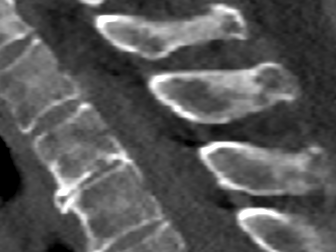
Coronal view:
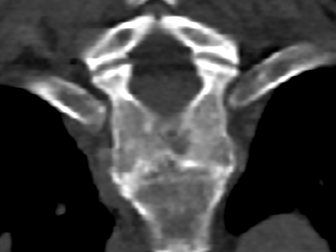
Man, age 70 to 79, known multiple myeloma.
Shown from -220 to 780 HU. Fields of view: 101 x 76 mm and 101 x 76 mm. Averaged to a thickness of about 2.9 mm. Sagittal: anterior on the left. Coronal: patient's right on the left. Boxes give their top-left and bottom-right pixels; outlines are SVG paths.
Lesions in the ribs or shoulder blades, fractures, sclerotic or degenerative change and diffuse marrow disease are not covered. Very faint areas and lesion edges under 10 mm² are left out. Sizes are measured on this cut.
Spine CT, one level in sagittal and coronal reformats, conventional image; low-dose, no contrast.
Region: cervical and thoracic spine.
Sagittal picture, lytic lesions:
0.6 x 0.5 cm focal lytic lesion, at x1=16 y1=106 x2=34 y2=121. 0.5 x 0.3 cm focal lytic lesion, at x1=61 y1=162 x2=76 y2=173. Focal lytic lesion, 1.3 x 0.6 cm, outline M78 130L104 132L106 140L114 142L117 149L101 152L91 139L78 138Z; mean about 130 HU. 0.6 x 0.5 cm focal lytic lesion, at x1=91 y1=218 x2=108 y2=236.
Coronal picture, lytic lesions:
Focal lytic lesion, 0.8 x 0.5 cm, at x1=165 y1=132 x2=186 y2=153. Focal lytic lesion, 0.8 x 0.7 cm, at x1=165 y1=215 x2=190 y2=237; mean about 70 HU.
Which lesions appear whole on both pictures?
The lesion at x1=77 y1=130 x2=117 y2=152 (sagittal) is the one at x1=165 y1=132 x2=186 y2=153 (coronal).
The lesion at x1=91 y1=218 x2=108 y2=236 (sagittal) is the one at x1=165 y1=215 x2=190 y2=237 (coronal).